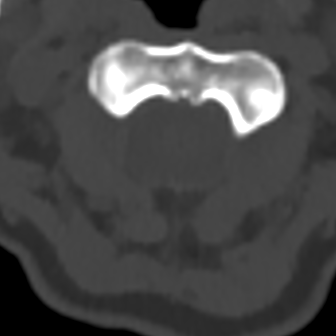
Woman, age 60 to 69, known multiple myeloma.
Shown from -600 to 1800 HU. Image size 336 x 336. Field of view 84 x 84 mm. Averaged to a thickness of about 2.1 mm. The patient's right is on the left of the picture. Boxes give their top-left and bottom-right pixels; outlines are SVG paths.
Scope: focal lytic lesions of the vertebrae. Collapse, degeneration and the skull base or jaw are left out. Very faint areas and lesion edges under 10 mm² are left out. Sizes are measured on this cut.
Transverse CT image centered on the spine, monoenergetic 40 keV image; non-contrast, dual-layer spectral CT.
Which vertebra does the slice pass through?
This is C2.
C2 lies at x1=90 y1=41 x2=283 y2=136.
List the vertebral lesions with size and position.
No focal lytic lesion is marked on this image.